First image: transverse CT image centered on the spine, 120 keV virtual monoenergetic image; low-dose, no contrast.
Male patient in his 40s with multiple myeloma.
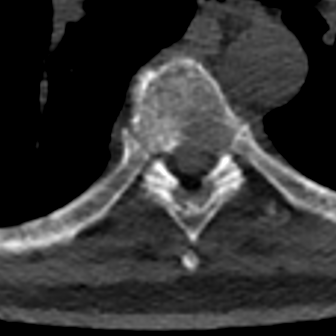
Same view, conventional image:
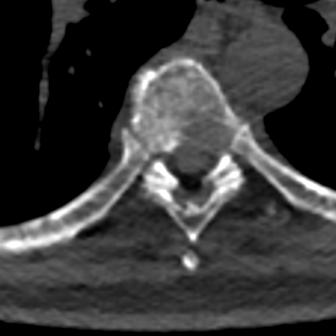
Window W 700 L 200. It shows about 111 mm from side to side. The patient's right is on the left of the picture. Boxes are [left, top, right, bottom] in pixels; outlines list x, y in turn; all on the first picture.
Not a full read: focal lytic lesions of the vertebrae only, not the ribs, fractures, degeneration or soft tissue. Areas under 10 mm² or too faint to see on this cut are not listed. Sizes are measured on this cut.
Thoracic spine.
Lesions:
Osteolytic lesion, 15 x 9 mm, at [181, 107, 224, 136].
In all, one osteolytic lesion on this image.